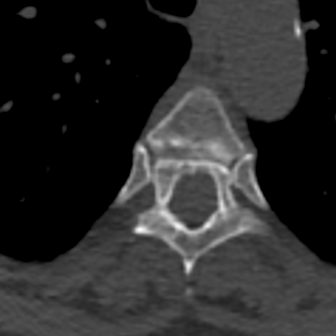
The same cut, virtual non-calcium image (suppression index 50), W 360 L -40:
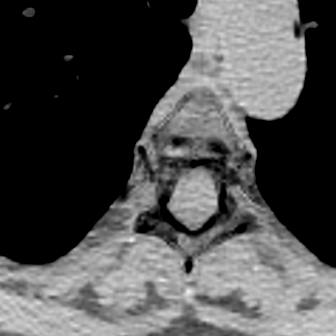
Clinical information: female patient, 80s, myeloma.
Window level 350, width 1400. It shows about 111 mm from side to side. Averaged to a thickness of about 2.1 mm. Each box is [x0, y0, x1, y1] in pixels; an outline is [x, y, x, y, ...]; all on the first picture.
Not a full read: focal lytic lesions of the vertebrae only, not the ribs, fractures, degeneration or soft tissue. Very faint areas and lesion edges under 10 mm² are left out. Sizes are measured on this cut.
Top picture: axial CT of the spine, zoomed in, standard (polyenergetic) image; non-contrast, dual-layer spectral CT.
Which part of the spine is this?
Region: thoracic spine.
Levels in the slice: T4 and T5.
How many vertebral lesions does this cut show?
One focal osteolytic lesion.
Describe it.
Focal osteolytic lesion, 11 x 6 mm, outline [185, 106, 193, 106, 198, 113, 183, 115, 180, 121, 182, 133, 170, 130, 176, 114].